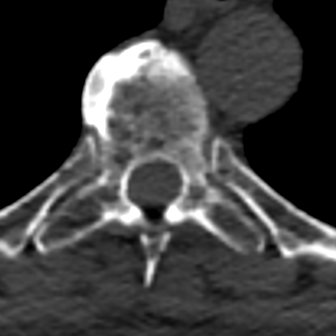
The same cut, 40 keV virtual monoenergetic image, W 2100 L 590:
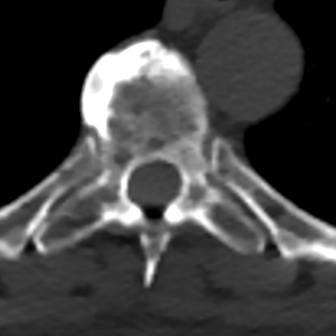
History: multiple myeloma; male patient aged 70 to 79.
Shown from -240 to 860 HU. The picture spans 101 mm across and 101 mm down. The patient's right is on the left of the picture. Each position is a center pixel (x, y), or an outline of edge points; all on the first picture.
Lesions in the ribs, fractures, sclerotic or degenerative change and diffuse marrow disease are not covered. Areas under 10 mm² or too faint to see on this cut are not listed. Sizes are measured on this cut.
Top picture: spine CT, axial close-up, standard (polyenergetic) image; low-dose, no contrast.
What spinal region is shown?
Region: thoracic spine.
Levels in the slice: T5 and T6.
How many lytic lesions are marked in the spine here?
Three lytic lesions.
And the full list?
- Lytic lesion, 8 by 4 mm, at center (119, 130).
- Lytic lesion, 5 by 4 mm, at center (122, 156).
- Lytic lesion, 5 by 3 mm, at center (154, 143).